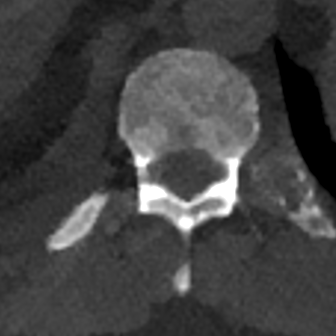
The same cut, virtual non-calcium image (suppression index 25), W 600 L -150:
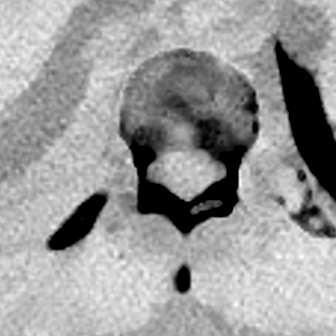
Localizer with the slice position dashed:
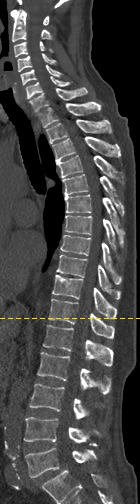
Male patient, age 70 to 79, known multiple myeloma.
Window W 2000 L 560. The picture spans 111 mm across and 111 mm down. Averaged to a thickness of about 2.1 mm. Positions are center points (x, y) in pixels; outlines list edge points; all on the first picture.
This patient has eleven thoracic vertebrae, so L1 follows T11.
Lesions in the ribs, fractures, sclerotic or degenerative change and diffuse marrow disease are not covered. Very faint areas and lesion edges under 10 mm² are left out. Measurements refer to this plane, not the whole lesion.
Top picture: spine CT, axial close-up, 40 keV virtual monoenergetic image; low-dose, no contrast.
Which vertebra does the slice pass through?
The slice passes through T11.
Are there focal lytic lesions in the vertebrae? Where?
No focal lytic lesion is marked on this image.